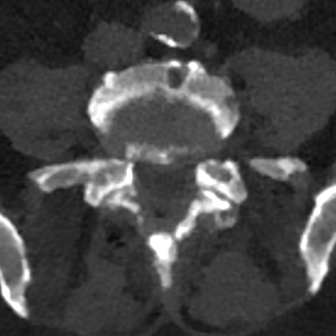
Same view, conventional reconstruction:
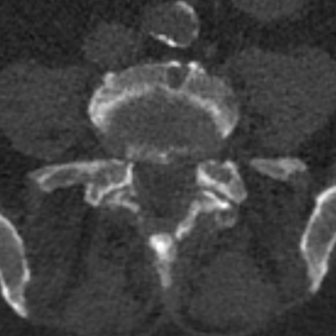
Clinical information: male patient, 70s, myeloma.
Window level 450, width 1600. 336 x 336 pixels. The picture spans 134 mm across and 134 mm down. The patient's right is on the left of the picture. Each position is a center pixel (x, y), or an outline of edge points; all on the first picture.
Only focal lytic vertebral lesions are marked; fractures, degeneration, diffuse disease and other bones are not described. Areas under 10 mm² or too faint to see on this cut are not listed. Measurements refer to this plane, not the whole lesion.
Top picture: transverse CT image centered on the spine, monoenergetic 40 keV image; low-dose technique without contrast.
Lumbar spine.
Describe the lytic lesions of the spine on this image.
Focal lytic lesion, 7 x 5 mm, at center (175, 77).
Summary: one focal lytic lesion.